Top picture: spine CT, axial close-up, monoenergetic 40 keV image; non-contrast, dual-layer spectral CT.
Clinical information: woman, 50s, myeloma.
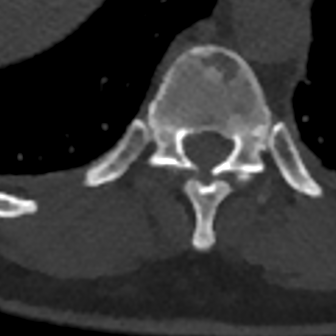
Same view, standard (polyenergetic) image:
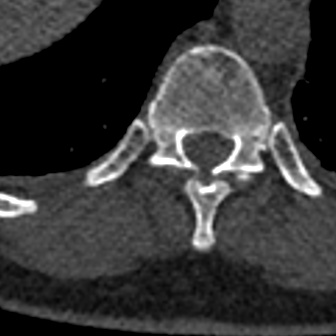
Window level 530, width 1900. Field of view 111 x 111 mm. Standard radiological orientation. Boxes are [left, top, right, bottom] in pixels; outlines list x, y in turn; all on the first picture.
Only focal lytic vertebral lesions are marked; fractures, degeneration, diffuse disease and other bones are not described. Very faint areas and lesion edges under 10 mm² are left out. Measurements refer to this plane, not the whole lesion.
Thoracic spine.
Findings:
Osteolytic lesion, 12 mm, outline [213, 53, 222, 53, 236, 64, 237, 72, 228, 82, 222, 79, 224, 74, 221, 71, 202, 62, 203, 58, 208, 58].
Total: one osteolytic lesion.